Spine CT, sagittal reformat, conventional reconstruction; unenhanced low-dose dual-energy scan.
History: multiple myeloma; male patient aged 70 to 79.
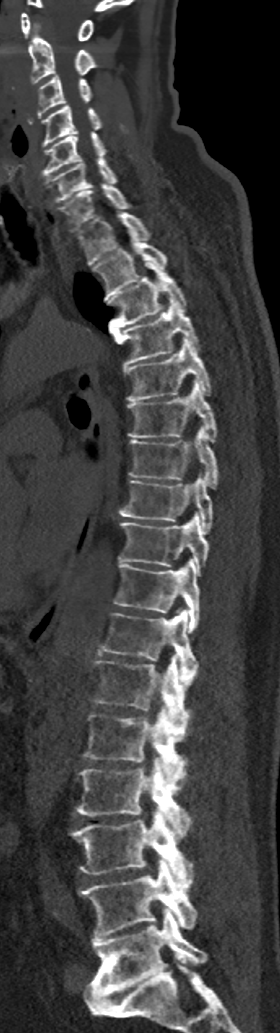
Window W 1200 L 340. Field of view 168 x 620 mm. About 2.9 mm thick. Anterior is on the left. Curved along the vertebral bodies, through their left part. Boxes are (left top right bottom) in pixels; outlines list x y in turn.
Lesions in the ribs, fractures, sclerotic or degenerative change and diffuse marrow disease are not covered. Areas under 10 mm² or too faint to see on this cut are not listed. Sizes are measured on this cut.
Levels shown: C1 to L5.
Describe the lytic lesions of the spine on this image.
- Focal osteolytic lesion, 0.5 x 0.3 cm, at (38 55 43 62).
- Focal osteolytic lesion, 0.7 x 0.6 cm, at (44 86 53 97).
- Focal osteolytic lesion, 1.4 x 0.6 cm, at (51 115 61 137).
- Focal osteolytic lesion, 0.8 x 0.5 cm, at (58 146 66 158).
- Focal osteolytic lesion, 1.1 x 0.4 cm, at (64 170 79 180).
- Focal osteolytic lesion, 0.7 x 0.4 cm, at (84 232 94 238).
- Focal osteolytic lesion, 0.4 x 0.3 cm, at (136 292 140 298).
- Focal osteolytic lesion, 1.1 x 0.6 cm, at (141 335 150 352).
- Focal osteolytic lesion, 1.6 x 1.1 cm, at (138 372 159 392).
- Focal osteolytic lesion, 1.5 x 1.0 cm, at (148 409 167 433).
- Focal osteolytic lesion, 0.5 x 0.4 cm, at (137 448 144 455).
- Focal osteolytic lesion, 0.7 x 0.5 cm, seen as 2 separate areas, of which the first was measured, (155 466 165 474) and (158 449 165 458).
- Focal osteolytic lesion, 0.6 x 0.5 cm, at (171 448 179 456).
- Focal osteolytic lesion, 1.0 x 0.6 cm, at (155 493 169 503).
- Focal osteolytic lesion, 0.4 x 0.3 cm, at (168 553 172 558).
- Focal osteolytic lesion, 0.5 x 0.4 cm, at (170 541 176 549).
- Focal osteolytic lesion, 2.2 x 1.4 cm, outline (136 572 142 575 149 574 149 578 154 581 155 585 144 600 133 600 131 603 129 603 128 595 131 595 133 598 137 593 136 588 134 586 136 582 134 576).
- Focal osteolytic lesion, 1.0 x 0.7 cm, at (114 617 125 632).
- Focal osteolytic lesion, 0.8 x 0.5 cm, at (94 717 102 729).
- Focal osteolytic lesion, 0.8 x 0.5 cm, at (95 788 102 801).
- Focal osteolytic lesion, 1.2 x 0.7 cm, at (121 958 136 973).